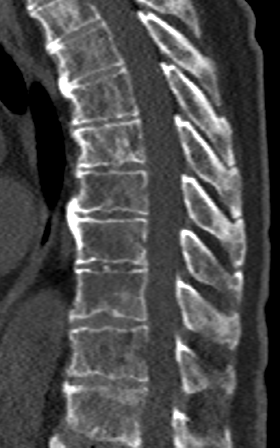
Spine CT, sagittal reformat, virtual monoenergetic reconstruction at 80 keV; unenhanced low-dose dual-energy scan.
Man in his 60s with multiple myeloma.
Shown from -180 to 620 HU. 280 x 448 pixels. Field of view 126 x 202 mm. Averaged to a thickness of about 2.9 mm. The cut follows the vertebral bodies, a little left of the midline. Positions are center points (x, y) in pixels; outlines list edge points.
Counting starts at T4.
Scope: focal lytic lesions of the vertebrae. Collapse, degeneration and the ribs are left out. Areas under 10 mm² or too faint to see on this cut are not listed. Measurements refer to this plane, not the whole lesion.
Levels shown: T4 to T12.
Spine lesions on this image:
| Label | Size on this cut | Position |
|---|---|---|
| focal osteolytic lesion | 11 mm | center (54, 25) |
| focal osteolytic lesion | partly visible | center (83, 10) |
| focal osteolytic lesion | 8 mm | center (78, 61) |
| focal osteolytic lesion | 6 mm | center (109, 52) |
| focal osteolytic lesion | 7 mm | center (120, 83) |
| focal osteolytic lesion | 12 mm | center (99, 150) |
| focal osteolytic lesion | 8 mm | center (132, 140) |
| focal osteolytic lesion | 17 mm | seen as 2 separate areas, of which the first was measured, outline (88, 177) (108, 177) (114, 180) (112, 184) (107, 185) (102, 190) (103, 200) (93, 205) (85, 204) (87, 192) (91, 189) (87, 183) and center (122, 200) |
| focal osteolytic lesion | 22 mm | outline (94, 224) (116, 224) (120, 226) (121, 231) (117, 233) (117, 237) (121, 239) (127, 251) (123, 252) (120, 257) (111, 257) (107, 252) (96, 252) (88, 246) (83, 240) (83, 234) |
| focal osteolytic lesion | 25 mm | outline (85, 273) (88, 275) (90, 273) (95, 275) (103, 275) (105, 273) (127, 275) (123, 278) (120, 287) (118, 284) (114, 286) (115, 291) (112, 295) (121, 298) (119, 303) (110, 304) (104, 297) (100, 296) (95, 307) (87, 312) (87, 302) (83, 292) |